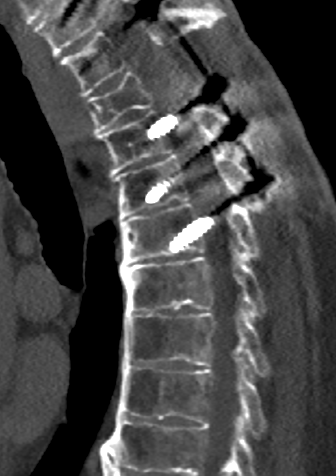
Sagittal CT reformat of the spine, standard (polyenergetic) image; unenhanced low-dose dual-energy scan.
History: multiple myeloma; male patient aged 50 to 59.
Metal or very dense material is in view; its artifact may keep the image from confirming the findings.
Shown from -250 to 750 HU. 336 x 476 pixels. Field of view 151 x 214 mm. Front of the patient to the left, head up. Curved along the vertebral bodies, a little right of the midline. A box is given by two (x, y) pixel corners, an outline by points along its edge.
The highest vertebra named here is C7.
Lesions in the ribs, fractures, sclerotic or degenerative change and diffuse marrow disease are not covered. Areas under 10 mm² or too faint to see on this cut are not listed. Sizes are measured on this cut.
Vertebrae in view: C7 to T11.
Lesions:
| Finding | Size | Location |
|---|---|---|
| lytic lesion | 1.6 x 1.1 cm, about 10 HU inside | outline (129, 77) (134, 79) (135, 95) (139, 102) (123, 108) (115, 108) (112, 106) (111, 98) (124, 91) (124, 86) |
| lytic lesion | 1.7 x 1.0 cm, about 0 HU inside | (135, 270)-(158, 304) |
| lytic lesion | 0.4 x 0.3 cm | (178, 273)-(184, 281) |
| lytic lesion | 2.0 x 1.5 cm, about -20 HU inside | (133, 318)-(167, 359) |
| lytic lesion | 2.0 x 1.3 cm, about -20 HU inside | (129, 370)-(158, 412) |
| lytic lesion | 1.7 x 1.2 cm, about -30 HU inside | (122, 426)-(152, 460) |
| lytic lesion | 1.1 x 0.7 cm | (169, 448)-(187, 465) |